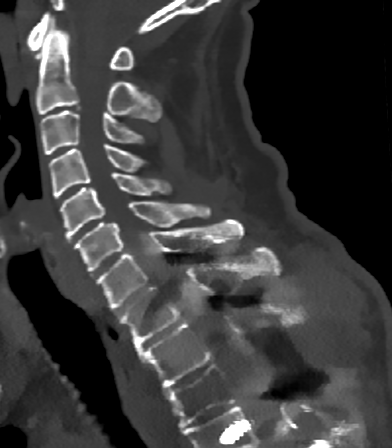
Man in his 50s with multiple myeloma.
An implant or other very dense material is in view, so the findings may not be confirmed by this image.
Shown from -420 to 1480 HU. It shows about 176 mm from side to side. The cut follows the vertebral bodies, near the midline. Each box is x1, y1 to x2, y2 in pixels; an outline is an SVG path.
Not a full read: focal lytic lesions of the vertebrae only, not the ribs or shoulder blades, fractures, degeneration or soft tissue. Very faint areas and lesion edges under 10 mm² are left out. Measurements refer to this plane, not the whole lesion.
Sagittal reconstruction of a spine CT, 40 keV virtual monoenergetic image; low-dose, no contrast.
Levels shown: C1 to T4.
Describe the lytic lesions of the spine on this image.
1.0 x 0.4 cm lytic lesion, at x1=161 y1=360 x2=173 y2=379.
Summary: one lytic lesion.